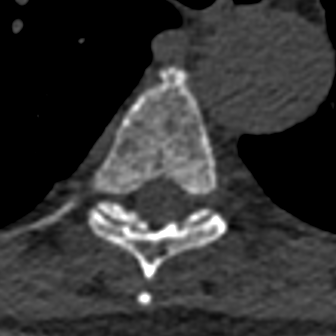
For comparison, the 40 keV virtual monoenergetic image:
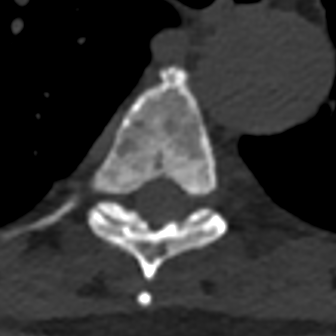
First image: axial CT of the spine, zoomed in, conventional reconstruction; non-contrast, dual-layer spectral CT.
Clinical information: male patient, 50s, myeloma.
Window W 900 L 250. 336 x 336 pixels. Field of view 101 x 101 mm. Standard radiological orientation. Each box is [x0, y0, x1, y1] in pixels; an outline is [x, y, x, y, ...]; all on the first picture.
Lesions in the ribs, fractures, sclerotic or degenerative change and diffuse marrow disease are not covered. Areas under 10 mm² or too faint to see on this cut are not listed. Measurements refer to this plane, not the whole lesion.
The slice lies in the thoracic spine.
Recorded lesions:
5 x 3 mm osteolytic lesion, at [120, 139, 131, 153].
Summary: one osteolytic lesion.